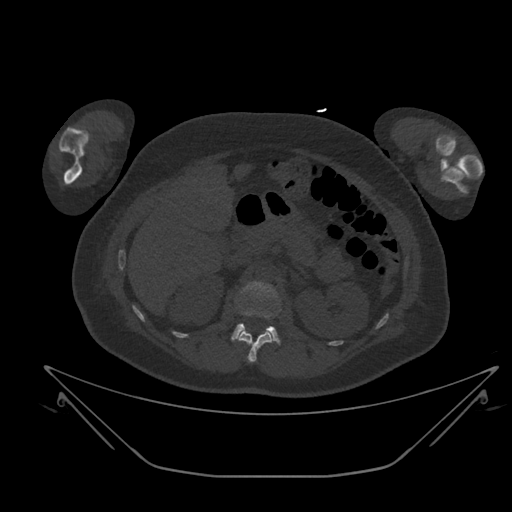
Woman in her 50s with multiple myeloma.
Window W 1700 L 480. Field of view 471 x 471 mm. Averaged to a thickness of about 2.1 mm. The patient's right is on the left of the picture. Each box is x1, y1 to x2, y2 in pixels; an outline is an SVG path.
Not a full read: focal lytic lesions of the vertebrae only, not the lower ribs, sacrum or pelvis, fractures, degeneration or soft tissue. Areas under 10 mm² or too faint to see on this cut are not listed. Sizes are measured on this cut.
Axial CT slice of the trunk, conventional reconstruction; low-dose, no contrast.
Region: lumbar spine.
The slice cuts parts of L1 and L2.
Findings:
No lytic lesion was outlined on this cut.